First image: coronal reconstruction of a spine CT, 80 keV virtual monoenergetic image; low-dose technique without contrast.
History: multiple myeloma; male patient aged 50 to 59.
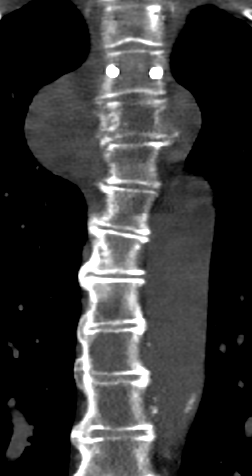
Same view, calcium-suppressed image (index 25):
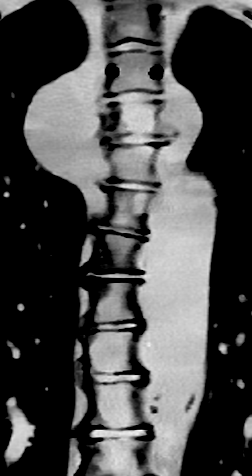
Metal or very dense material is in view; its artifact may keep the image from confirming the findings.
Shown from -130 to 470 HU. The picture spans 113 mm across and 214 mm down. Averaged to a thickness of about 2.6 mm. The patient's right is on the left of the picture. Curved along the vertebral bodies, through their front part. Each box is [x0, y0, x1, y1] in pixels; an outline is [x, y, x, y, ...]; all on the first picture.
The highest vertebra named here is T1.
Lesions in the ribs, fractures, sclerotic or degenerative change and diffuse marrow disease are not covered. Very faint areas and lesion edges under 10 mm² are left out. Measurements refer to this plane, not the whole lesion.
Vertebrae in view: T1 to T10.
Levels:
T1: [103, 5, 163, 46]; T2: [99, 48, 162, 99]; T3: [101, 100, 165, 139]; T4: [103, 142, 167, 185]; T5: [93, 186, 155, 233]; T6: [81, 227, 145, 273]; T7: [80, 277, 143, 327]; T8: [78, 327, 147, 376]; T9: [74, 378, 151, 431]; T10: [74, 432, 154, 475]
Findings:
Focal lytic lesion, 11 by 10 mm, at [97, 298, 118, 319].
Focal lytic lesion, 20 by 16 mm, at [90, 332, 127, 371].
Focal lytic lesion, 20 by 14 mm, at [97, 383, 130, 425].
Focal lytic lesion, 16 by 10 mm, at [109, 442, 131, 471].